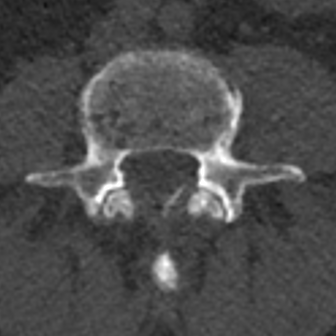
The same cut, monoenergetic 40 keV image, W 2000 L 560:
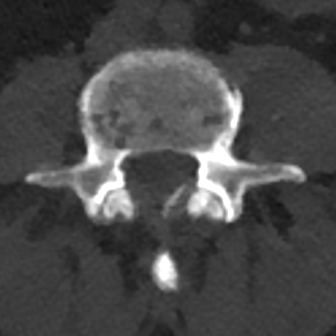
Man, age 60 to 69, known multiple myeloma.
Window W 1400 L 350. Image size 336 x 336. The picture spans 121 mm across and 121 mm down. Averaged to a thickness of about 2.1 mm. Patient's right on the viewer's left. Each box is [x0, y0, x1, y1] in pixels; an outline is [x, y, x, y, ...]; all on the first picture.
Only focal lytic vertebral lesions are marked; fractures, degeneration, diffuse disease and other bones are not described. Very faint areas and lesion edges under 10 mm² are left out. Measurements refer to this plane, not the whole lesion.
Top picture: spine CT, axial close-up, conventional reconstruction; low-dose technique without contrast.
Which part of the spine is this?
Lumbar spine.
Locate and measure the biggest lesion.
Focal osteolytic lesion, 14 x 8 mm, seen as 2 separate areas, of which the first was measured, outline [111, 111, 119, 112, 119, 114, 116, 118, 116, 123, 114, 126, 115, 127, 121, 127, 123, 125, 128, 125, 132, 123, 132, 126, 130, 128, 130, 133, 124, 137, 124, 145, 121, 148, 118, 148, 115, 145, 115, 139, 121, 138, 123, 135, 122, 133, 118, 129, 116, 129, 114, 126, 109, 125, 109, 123, 112, 119, 109, 114] and [93, 114, 103, 133].
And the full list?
- Focal osteolytic lesion, 14 x 8 mm, seen as 2 separate areas, of which the first was measured, outline [111, 111, 119, 112, 119, 114, 116, 118, 116, 123, 114, 126, 115, 127, 121, 127, 123, 125, 128, 125, 132, 123, 132, 126, 130, 128, 130, 133, 124, 137, 124, 145, 121, 148, 118, 148, 115, 145, 115, 139, 121, 138, 123, 135, 122, 133, 118, 129, 116, 129, 114, 126, 109, 125, 109, 123, 112, 119, 109, 114] and [93, 114, 103, 133].
- Focal osteolytic lesion, 7 x 4 mm, at [204, 114, 222, 124].